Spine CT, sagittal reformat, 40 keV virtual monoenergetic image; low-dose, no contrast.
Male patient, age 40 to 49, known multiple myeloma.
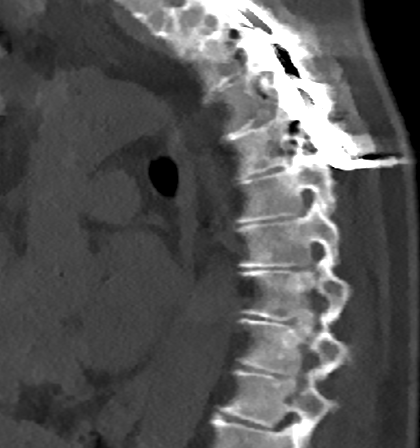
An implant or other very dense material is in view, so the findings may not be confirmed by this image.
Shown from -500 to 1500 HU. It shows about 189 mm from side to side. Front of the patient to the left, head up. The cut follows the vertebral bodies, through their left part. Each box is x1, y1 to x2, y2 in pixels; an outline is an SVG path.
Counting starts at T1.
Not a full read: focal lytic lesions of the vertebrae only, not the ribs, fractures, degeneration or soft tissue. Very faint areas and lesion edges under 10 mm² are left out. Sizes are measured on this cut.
Vertebrae in view: T1 to T11.
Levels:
T1: x1=125 y1=0 x2=186 y2=37
T2: x1=167 y1=0 x2=259 y2=58
T3: x1=198 y1=26 x2=283 y2=88
T4: x1=220 y1=58 x2=299 y2=135
T5: x1=229 y1=101 x2=321 y2=176
T6: x1=240 y1=156 x2=334 y2=221
T7: x1=240 y1=201 x2=338 y2=266
T8: x1=246 y1=259 x2=347 y2=321
T9: x1=242 y1=316 x2=347 y2=378
T10: x1=222 y1=371 x2=333 y2=440
T11: x1=211 y1=416 x2=301 y2=447
Spine lesions on this image:
No focal lytic lesion is marked on this image.